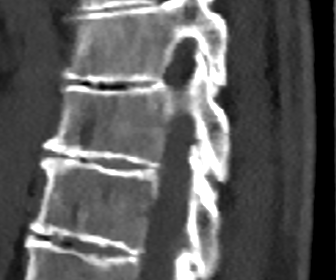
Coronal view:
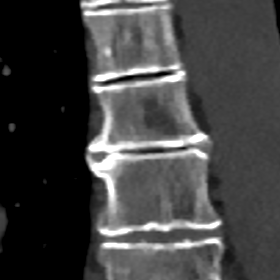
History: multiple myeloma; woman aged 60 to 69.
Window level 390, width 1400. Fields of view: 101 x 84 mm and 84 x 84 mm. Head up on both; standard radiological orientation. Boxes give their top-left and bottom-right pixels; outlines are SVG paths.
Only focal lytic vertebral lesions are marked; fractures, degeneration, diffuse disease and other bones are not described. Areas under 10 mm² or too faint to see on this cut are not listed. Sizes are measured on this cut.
Sagittal and coronal CT close-ups of one vertebra, 40 keV virtual monoenergetic image; non-contrast, dual-layer spectral CT.
Thoracic spine.
Centered on T8. Neighbors in view: T6, T7, T9 and T10.
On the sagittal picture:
8 by 4 mm lytic lesion, at x1=80 y1=119 x2=93 y2=144.
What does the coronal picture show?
Lytic lesion, 14 by 8 mm, at x1=144 y1=97 x2=179 y2=134. 10 by 6 mm lytic lesion, at x1=174 y1=187 x2=193 y2=218. Partly visible lytic lesion, at x1=183 y1=263 x2=196 y2=279.
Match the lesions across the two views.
Sagittal x1=80 y1=119 x2=93 y2=144 matches coronal x1=144 y1=97 x2=179 y2=134; AP 4 mm, transverse 11 mm, craniocaudal 11 mm.